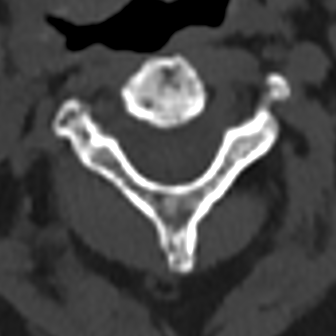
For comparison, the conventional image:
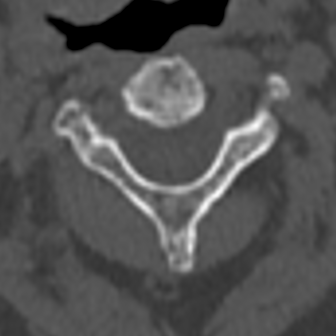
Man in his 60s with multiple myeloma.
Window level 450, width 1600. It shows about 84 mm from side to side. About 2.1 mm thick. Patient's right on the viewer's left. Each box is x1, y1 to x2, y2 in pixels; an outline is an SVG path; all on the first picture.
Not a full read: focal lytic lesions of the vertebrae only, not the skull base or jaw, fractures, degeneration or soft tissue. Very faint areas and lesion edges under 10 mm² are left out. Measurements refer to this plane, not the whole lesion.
First image: transverse CT image centered on the spine, virtual monoenergetic reconstruction at 40 keV; unenhanced low-dose dual-energy scan.
Level: C2.
Vertebra: x1=52 y1=57 x2=289 y2=271.
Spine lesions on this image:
No focal lytic lesion is marked on this image.